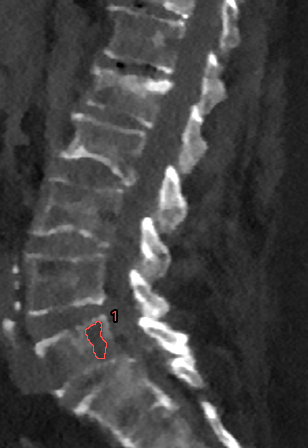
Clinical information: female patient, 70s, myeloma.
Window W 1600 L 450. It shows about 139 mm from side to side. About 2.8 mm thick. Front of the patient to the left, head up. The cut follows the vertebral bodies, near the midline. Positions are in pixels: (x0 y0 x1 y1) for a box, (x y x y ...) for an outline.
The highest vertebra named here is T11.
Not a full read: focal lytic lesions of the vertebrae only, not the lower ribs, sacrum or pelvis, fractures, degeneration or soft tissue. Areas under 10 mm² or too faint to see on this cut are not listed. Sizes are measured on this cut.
Spine CT, sagittal reformat, virtual monoenergetic reconstruction at 40 keV; low-dose technique without contrast.
Levels shown: T11 to L5.
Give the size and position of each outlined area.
1. Focal lytic lesion, 16 by 7 mm, at (86 322 105 357).